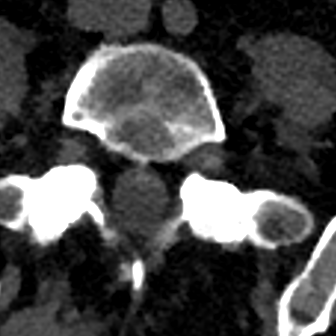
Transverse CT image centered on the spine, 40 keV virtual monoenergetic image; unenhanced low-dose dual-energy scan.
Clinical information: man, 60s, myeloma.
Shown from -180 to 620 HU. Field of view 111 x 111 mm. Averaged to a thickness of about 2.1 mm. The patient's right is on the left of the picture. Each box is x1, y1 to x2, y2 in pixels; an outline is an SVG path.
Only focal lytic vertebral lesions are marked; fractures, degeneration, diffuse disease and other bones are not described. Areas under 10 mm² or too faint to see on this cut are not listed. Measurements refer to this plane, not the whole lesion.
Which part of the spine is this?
Region: lumbar spine.
Vertebra: x1=50 y1=45 x2=230 y2=241.
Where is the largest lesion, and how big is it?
No lytic lesion is recorded on this cut.